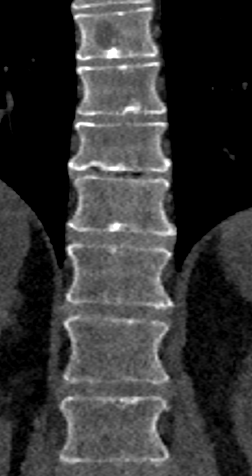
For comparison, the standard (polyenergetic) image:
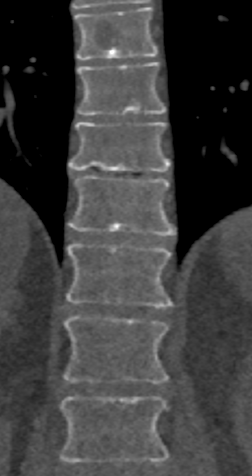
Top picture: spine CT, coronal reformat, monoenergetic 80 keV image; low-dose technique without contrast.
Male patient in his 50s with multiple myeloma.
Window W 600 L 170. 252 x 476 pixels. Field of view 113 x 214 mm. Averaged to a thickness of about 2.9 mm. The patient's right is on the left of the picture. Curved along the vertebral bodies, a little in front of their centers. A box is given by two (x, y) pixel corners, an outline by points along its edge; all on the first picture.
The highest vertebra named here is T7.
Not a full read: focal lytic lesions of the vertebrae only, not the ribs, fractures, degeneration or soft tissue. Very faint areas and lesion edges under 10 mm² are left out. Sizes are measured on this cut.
The image shows T7 to L2.
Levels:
T7: (73, 0)-(149, 8)
T8: (75, 8)-(156, 58)
T9: (77, 63)-(165, 115)
T10: (68, 123)-(169, 170)
T11: (68, 176)-(176, 235)
T12: (66, 244)-(172, 307)
L1: (64, 317)-(168, 382)
L2: (60, 397)-(169, 462)
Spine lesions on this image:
Lytic lesion, 1.3 x 1.0 cm, at (95, 20)-(117, 47).